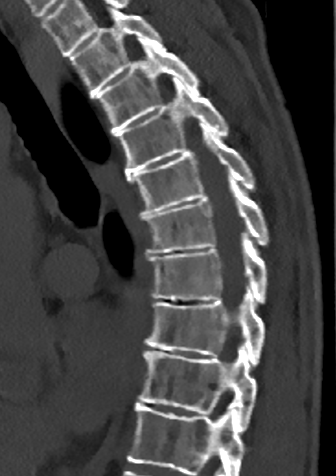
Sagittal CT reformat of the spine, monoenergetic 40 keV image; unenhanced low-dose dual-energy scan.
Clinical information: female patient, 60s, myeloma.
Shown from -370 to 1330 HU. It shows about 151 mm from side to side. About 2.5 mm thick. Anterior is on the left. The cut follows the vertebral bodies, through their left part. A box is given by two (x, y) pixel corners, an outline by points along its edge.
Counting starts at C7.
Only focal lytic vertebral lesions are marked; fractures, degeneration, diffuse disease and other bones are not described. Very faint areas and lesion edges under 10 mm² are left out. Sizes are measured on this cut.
Vertebrae in view: C7 to T10.
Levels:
C7: (24, 0)-(56, 16)
T1: (42, 0)-(129, 54)
T2: (70, 10)-(161, 94)
T3: (92, 39)-(198, 128)
T4: (114, 77)-(227, 172)
T5: (126, 123)-(255, 214)
T6: (142, 180)-(268, 252)
T7: (151, 240)-(266, 302)
T8: (146, 290)-(264, 364)
T9: (138, 346)-(257, 430)
T10: (127, 405)-(244, 475)
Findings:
Focal osteolytic lesion, 8 x 3 mm, at (52, 27)-(66, 39). Focal osteolytic lesion, 7 x 4 mm, at (88, 68)-(98, 79). Focal osteolytic lesion, 11 x 6 mm, at (101, 32)-(117, 53). 8 x 4 mm focal osteolytic lesion, at (164, 327)-(174, 341). 10 x 4 mm focal osteolytic lesion, at (165, 377)-(176, 398). Focal osteolytic lesion, 20 x 6 mm, outline (174, 419) (179, 421) (179, 434) (174, 441) (173, 455) (170, 460) (164, 461) (162, 459) (162, 452) (165, 443) (169, 438) (169, 427). 13 x 5 mm focal osteolytic lesion, at (195, 419)-(206, 447).
Total: seven focal osteolytic lesions. The largest measures 20 x 6 mm.